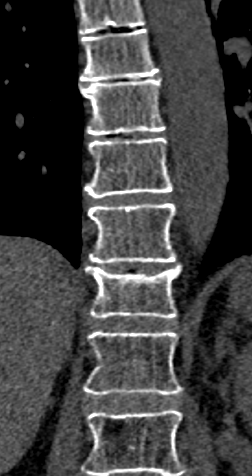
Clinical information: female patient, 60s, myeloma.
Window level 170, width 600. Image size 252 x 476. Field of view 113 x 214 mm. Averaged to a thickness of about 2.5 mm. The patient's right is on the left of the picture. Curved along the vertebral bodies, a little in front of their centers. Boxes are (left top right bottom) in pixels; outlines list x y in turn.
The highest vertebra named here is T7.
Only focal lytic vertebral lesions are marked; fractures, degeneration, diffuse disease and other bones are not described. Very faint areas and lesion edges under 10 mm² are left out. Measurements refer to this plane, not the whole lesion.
Spine CT, coronal reformat, conventional image; unenhanced low-dose dual-energy scan.
Levels shown: T7 to L2.
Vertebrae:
T7: (80 0 143 32); T8: (81 31 156 80); T9: (82 81 164 134); T10: (85 138 172 196); T11: (89 204 174 262); T12: (86 266 180 317); L1: (83 332 181 394); L2: (82 411 184 475)
Spine lesions on this image:
Focal osteolytic lesion, 0.5 x 0.4 cm, at (148 213 158 223).
Focal osteolytic lesion, 0.7 x 0.5 cm, at (157 357 169 371).
Focal osteolytic lesion, 1.9 x 1.2 cm, at (104 419 130 458); attenuation near -30 HU.